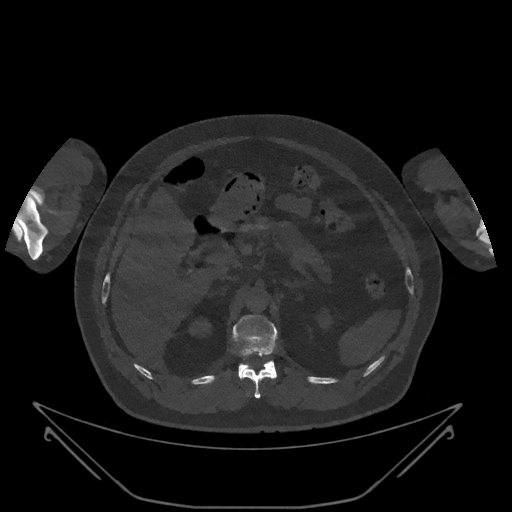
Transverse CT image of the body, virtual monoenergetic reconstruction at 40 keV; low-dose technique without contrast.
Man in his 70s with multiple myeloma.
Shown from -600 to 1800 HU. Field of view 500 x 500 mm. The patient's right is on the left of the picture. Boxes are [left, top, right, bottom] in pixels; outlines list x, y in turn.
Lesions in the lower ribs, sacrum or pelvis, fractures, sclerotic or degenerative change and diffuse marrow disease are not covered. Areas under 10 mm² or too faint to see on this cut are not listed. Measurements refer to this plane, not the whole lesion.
The slice lies in the thoracic and lumbar spine.
The vertebra's cross-section is at [233, 315, 276, 377].
Findings:
No lytic lesion was outlined on this cut.